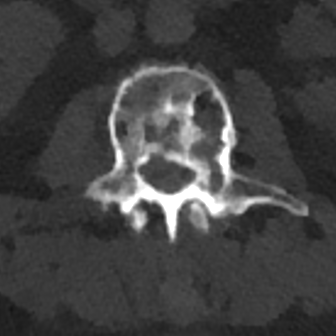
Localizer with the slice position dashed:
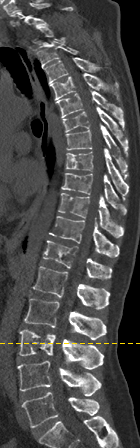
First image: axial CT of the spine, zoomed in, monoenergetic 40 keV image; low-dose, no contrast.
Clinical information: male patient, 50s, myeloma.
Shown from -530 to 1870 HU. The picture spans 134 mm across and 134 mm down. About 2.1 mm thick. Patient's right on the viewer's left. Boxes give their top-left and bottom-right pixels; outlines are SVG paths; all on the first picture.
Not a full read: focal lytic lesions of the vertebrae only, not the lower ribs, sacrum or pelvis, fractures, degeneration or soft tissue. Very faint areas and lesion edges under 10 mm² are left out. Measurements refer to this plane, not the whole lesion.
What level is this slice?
The slice cuts parts of L2 and L3.
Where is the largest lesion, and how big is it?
Focal osteolytic lesion, 40 x 13 mm, seen as 2 separate areas, of which the first was measured, outline M206 91L210 94V100L216 101L221 106L224 121L219 130L222 143L217 146L212 156V160L219 165V172L222 176L221 186L214 191L211 190L212 169L208 158L196 156L191 150L192 145H199L202 140L207 141L209 145L215 141L210 131L201 129L194 120L196 97Z and x1=145 y1=126 x2=163 y2=142.
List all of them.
Focal osteolytic lesion, 7 x 5 mm, at x1=115 y1=121 x2=127 y2=137.
Focal osteolytic lesion, 40 x 13 mm, seen as 2 separate areas, of which the first was measured, outline M206 91L210 94V100L216 101L221 106L224 121L219 130L222 143L217 146L212 156V160L219 165V172L222 176L221 186L214 191L211 190L212 169L208 158L196 156L191 150L192 145H199L202 140L207 141L209 145L215 141L210 131L201 129L194 120L196 97Z and x1=145 y1=126 x2=163 y2=142.
Focal osteolytic lesion, 13 x 6 mm, outline M237 179L241 182L263 187L265 190L256 195L234 194L233 182Z.